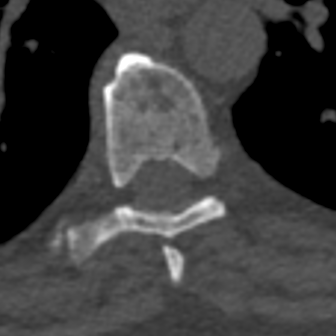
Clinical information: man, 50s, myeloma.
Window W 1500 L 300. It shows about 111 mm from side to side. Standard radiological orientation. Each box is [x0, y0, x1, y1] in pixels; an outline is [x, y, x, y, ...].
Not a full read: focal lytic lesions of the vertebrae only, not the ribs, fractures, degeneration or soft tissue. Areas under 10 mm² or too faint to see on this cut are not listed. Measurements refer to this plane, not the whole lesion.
Axial CT slice, enlarged on the vertebra, standard (polyenergetic) image; unenhanced low-dose dual-energy scan.
Region: thoracic spine.
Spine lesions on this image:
Focal osteolytic lesion, 13 x 5 mm, outline [149, 78, 158, 78, 159, 91, 173, 102, 166, 112, 162, 111, 154, 100, 154, 92, 148, 87].
In all, one focal osteolytic lesion on this image.